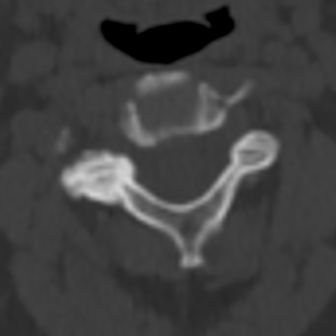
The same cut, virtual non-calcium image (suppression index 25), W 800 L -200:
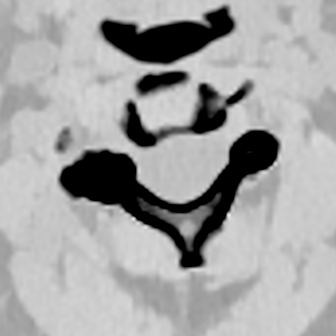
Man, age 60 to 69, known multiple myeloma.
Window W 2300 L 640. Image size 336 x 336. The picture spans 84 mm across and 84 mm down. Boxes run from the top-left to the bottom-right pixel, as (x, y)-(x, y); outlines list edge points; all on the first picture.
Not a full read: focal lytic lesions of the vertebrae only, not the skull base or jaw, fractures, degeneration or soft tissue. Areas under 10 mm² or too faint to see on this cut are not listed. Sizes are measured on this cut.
First image: axial CT slice, enlarged on the vertebra, standard (polyenergetic) image; low-dose technique without contrast.
The slice cuts parts of C2 and C3.
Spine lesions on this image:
No lytic lesion was outlined on this cut.